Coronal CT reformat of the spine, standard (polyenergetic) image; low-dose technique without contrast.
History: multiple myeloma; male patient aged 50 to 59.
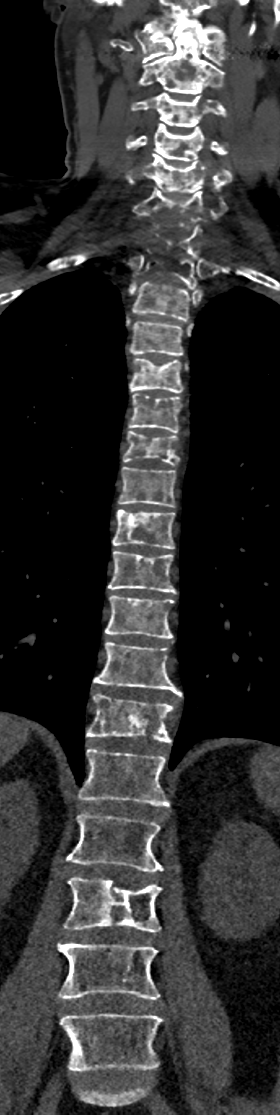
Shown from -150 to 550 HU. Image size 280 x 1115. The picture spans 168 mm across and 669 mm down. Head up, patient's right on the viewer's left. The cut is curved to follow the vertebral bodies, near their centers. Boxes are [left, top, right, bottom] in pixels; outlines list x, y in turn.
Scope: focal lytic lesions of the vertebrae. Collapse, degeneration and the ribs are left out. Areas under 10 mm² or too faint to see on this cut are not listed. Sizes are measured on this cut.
Vertebrae in view: C1 to L5.
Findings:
6 x 5 mm osteolytic lesion, at [167, 79, 174, 87].
13 x 12 mm osteolytic lesion, at [175, 61, 195, 80]; mean about 70 HU.
11 x 5 mm osteolytic lesion, at [196, 98, 205, 114].
11 x 6 mm osteolytic lesion, at [172, 142, 188, 156]; mean about 80 HU.
5 x 4 mm osteolytic lesion, at [173, 172, 179, 179].
8 x 6 mm osteolytic lesion, at [193, 166, 205, 177].
63 x 50 mm osteolytic lesion, in 6 parts (size of the first), outline [196, 200, 196, 210, 201, 215, 189, 217, 195, 225, 184, 229, 192, 233, 177, 243, 189, 255, 179, 261, 190, 266, 189, 276, 173, 274, 187, 288, 148, 280, 138, 286, 136, 278, 143, 272, 144, 255, 136, 254, 125, 262, 114, 263, 110, 249, 125, 242, 121, 236, 149, 223, 146, 217, 161, 207, 178, 207, 181, 215, 186, 216, 183, 213], [165, 300, 175, 314], [116, 270, 133, 279], [145, 299, 154, 306], [130, 290, 138, 299] and [101, 272, 112, 274]; mean about 10 HU.
6 x 3 mm osteolytic lesion, at [146, 340, 155, 344].
9 x 5 mm osteolytic lesion, in 2 parts (size of the first), [167, 370, 175, 384] and [134, 365, 140, 371].
11 x 6 mm osteolytic lesion, in 2 parts (size of the first), [138, 395, 154, 407] and [159, 401, 172, 407]; mean about 90 HU.
10 x 5 mm osteolytic lesion, at [130, 450, 145, 458].
5 x 3 mm osteolytic lesion, at [131, 437, 138, 442].
5 x 4 mm osteolytic lesion, at [161, 441, 167, 447].
4 x 3 mm osteolytic lesion, at [171, 442, 176, 448].
8 x 6 mm osteolytic lesion, in 3 parts (size of the first), [152, 489, 162, 500], [136, 492, 145, 500] and [166, 497, 171, 503].
16 x 10 mm osteolytic lesion, in 2 parts (size of the first), [133, 523, 156, 543] and [122, 532, 125, 541]; mean about 60 HU.
4 x 3 mm osteolytic lesion, at [162, 524, 166, 530].
15 x 9 mm osteolytic lesion, in 2 parts (size of the first), [152, 558, 167, 581] and [120, 559, 135, 584]; mean about 60 HU.
8 x 6 mm osteolytic lesion, in 2 parts (size of the first), [115, 613, 125, 626] and [164, 602, 169, 610].
6 x 4 mm osteolytic lesion, at [156, 626, 162, 633].
7 x 5 mm osteolytic lesion, at [111, 660, 119, 670].
8 x 4 mm osteolytic lesion, at [139, 676, 148, 684].
6 x 3 mm osteolytic lesion, at [154, 651, 163, 655].
6 x 5 mm osteolytic lesion, at [94, 722, 101, 731].
7 x 5 mm osteolytic lesion, at [99, 699, 109, 707].
16 x 12 mm osteolytic lesion, at [139, 706, 160, 731]; mean about 80 HU.
17 x 7 mm osteolytic lesion, at [85, 830, 112, 841]; mean about 10 HU.
17 x 12 mm osteolytic lesion, in 2 parts (size of the first), [129, 896, 150, 920] and [110, 905, 126, 924]; mean about 10 HU.
14 x 6 mm osteolytic lesion, at [133, 951, 143, 972]; mean about -30 HU.